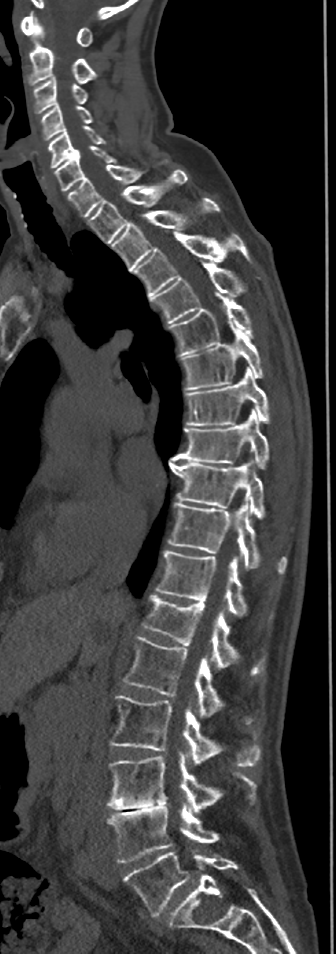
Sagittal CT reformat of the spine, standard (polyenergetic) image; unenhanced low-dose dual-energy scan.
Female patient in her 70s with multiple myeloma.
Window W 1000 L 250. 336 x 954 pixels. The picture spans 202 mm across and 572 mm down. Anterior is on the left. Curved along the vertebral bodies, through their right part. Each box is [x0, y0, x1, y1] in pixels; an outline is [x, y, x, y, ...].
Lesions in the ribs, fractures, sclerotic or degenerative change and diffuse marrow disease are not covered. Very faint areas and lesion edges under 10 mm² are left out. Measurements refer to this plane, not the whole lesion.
Vertebrae in view: C1 to L5.
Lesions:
- 0.9 x 0.6 cm osteolytic lesion, at [60, 170, 71, 183]; mean about 0 HU.
- 0.5 x 0.3 cm osteolytic lesion, at [105, 228, 112, 232].
- 1.0 x 0.5 cm osteolytic lesion, at [193, 243, 208, 252].
- 1.0 x 0.5 cm osteolytic lesion, at [185, 337, 200, 345].
- 1.6 x 0.8 cm osteolytic lesion, at [199, 315, 212, 341]; mean about -10 HU.
- 0.6 x 0.4 cm osteolytic lesion, at [200, 355, 206, 363].
- 1.0 x 0.3 cm osteolytic lesion, at [219, 365, 224, 380].
- 0.6 x 0.2 cm osteolytic lesion, at [213, 410, 216, 419].
- 0.6 x 0.3 cm osteolytic lesion, at [188, 518, 193, 526].
- 1.6 x 1.0 cm osteolytic lesion, at [125, 705, 141, 731]; mean about -30 HU.
- 1.4 x 0.9 cm osteolytic lesion, at [136, 765, 157, 780]; mean about 0 HU.
- 0.8 x 0.4 cm osteolytic lesion, at [141, 818, 147, 829].
- 0.7 x 0.3 cm osteolytic lesion, at [139, 881, 148, 888].